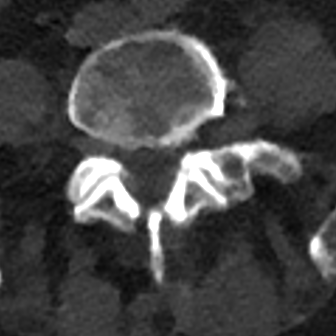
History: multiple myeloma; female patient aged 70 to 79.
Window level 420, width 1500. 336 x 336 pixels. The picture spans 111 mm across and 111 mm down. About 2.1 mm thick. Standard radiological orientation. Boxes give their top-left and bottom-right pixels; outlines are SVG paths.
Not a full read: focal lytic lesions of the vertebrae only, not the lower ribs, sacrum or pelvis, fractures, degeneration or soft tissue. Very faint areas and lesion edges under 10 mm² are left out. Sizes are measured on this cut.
Transverse CT image centered on the spine, monoenergetic 40 keV image; non-contrast, dual-layer spectral CT.
Region: lumbar spine.
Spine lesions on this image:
[{"label": "lytic lesion", "size": "16 x 11 mm", "location": "x1=127 y1=101 x2=169 y2=135"}]